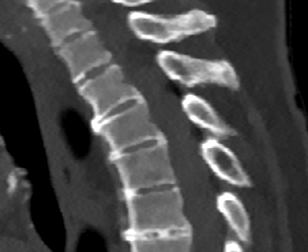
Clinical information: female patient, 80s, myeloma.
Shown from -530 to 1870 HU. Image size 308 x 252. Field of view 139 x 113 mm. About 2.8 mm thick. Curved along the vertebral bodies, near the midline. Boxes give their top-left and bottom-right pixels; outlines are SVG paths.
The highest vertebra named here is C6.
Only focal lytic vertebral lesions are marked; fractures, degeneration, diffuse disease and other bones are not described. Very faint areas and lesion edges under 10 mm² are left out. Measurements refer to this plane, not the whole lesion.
Sagittal CT reformat of the spine, 40 keV virtual monoenergetic image; unenhanced low-dose dual-energy scan.
The image shows C6 to T6.
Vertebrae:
C6: x1=25 y1=0 x2=67 y2=16; C7: x1=40 y1=0 x2=148 y2=44; T1: x1=58 y1=8 x2=216 y2=81; T2: x1=79 y1=51 x2=237 y2=125; T3: x1=93 y1=93 x2=232 y2=157; T4: x1=110 y1=139 x2=248 y2=193; T5: x1=124 y1=187 x2=250 y2=239; T6: x1=124 y1=232 x2=243 y2=251
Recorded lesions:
[{"label": "focal lytic lesion", "size": "8 x 5 mm", "location": "x1=217 y1=151 x2=231 y2=167"}]